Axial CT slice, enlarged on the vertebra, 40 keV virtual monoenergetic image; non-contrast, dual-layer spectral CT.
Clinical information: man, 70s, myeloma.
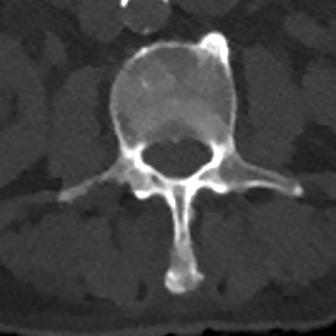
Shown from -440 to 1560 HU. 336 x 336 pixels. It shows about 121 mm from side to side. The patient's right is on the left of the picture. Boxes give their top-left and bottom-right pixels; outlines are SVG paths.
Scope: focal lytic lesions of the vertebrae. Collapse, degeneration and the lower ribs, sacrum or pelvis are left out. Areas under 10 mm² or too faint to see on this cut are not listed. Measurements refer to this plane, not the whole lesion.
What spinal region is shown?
Lumbar spine.
Vertebra: x1=60 y1=32 x2=302 y2=292.
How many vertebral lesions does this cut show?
One osteolytic lesion.
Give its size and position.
Osteolytic lesion, 10 by 4 mm, at x1=117 y1=113 x2=135 y2=136.